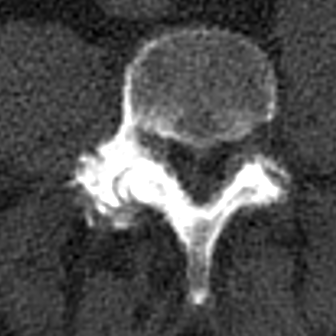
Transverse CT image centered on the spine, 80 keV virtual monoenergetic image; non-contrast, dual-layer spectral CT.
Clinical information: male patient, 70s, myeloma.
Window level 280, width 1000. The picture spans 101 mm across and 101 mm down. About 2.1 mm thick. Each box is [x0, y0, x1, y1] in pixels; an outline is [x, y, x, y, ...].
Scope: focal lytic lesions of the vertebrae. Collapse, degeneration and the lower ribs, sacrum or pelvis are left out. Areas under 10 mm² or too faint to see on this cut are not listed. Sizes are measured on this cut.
Region: lumbar spine.
The vertebra's cross-section is at [73, 28, 280, 303].
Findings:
No focal lytic lesion is marked on this image.